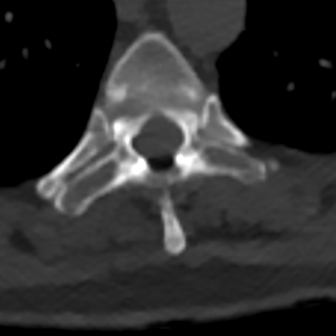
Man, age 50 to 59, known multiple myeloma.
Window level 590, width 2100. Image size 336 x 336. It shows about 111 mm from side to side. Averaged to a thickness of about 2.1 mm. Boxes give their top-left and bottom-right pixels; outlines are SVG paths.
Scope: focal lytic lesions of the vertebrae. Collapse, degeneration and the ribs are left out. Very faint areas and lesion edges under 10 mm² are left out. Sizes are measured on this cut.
Transverse CT image centered on the spine, monoenergetic 40 keV image; low-dose technique without contrast.
The slice lies in the thoracic spine.
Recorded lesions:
No focal lytic lesion is marked on this image.